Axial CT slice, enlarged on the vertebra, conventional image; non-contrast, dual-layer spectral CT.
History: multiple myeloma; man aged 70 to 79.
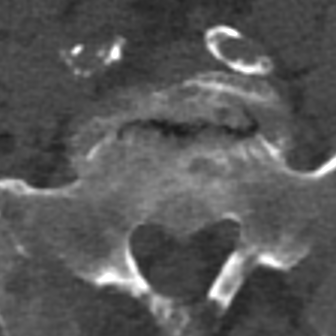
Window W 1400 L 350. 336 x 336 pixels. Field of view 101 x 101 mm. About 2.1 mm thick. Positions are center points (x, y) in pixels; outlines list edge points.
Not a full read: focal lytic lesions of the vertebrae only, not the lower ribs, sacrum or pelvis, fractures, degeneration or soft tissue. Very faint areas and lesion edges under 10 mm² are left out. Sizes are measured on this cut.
Lumbar spine.
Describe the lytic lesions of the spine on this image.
No lytic lesion was outlined on this cut.